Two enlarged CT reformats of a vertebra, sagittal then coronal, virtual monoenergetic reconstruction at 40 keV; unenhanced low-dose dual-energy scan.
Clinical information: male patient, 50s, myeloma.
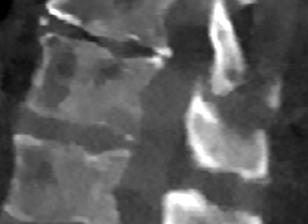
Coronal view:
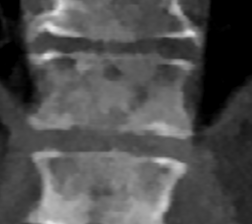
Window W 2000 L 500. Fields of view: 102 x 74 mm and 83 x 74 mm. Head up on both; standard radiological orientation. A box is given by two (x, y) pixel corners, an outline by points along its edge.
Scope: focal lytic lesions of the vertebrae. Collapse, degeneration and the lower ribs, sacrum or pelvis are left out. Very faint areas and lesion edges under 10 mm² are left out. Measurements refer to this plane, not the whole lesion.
Thoracic and lumbar spine.
The pictures are centered on T12. Also in view: T11 and L1.
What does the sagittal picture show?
Partly visible lytic lesion, at (116, 0)-(139, 9). Lytic lesion, 0.8 x 0.6 cm, at (57, 53)-(75, 76). Lytic lesion, 0.8 x 0.5 cm, at (99, 64)-(119, 79). 1.0 x 0.8 cm lytic lesion, at (24, 160)-(55, 184).
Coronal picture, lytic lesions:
Lytic lesion, 0.7 x 0.5 cm, at (54, 56)-(75, 70). Lytic lesion, 0.6 x 0.5 cm, at (103, 65)-(122, 80). 0.9 x 0.5 cm lytic lesion, at (130, 85)-(147, 109). 0.5 x 0.4 cm lytic lesion, at (157, 65)-(170, 76).
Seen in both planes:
Sagittal (99, 64)-(119, 79) matches coronal (103, 65)-(122, 80); AP 7 mm, transverse 6 mm, craniocaudal 5 mm.